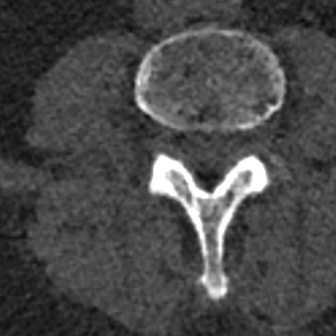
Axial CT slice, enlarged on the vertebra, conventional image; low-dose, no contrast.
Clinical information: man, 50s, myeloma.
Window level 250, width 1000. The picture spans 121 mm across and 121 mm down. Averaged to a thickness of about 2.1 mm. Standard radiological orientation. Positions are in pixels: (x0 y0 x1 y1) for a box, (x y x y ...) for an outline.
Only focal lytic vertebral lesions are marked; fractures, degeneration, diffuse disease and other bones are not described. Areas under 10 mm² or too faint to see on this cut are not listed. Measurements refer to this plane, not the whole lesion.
Region: lumbar spine.
Vertebra: (135 28 286 298).
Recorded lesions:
14 x 9 mm focal lytic lesion, outline (211 96 215 96 221 112 225 116 220 121 217 119 206 119 201 122 189 121 187 118 195 114); attenuation near -10 HU. 5 x 3 mm focal lytic lesion, at (236 49 250 58). Focal lytic lesion, 4 x 4 mm, at (254 102 264 113).
Summary: three focal lytic lesions. The largest measures 14 x 9 mm.